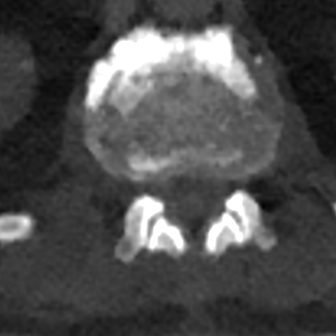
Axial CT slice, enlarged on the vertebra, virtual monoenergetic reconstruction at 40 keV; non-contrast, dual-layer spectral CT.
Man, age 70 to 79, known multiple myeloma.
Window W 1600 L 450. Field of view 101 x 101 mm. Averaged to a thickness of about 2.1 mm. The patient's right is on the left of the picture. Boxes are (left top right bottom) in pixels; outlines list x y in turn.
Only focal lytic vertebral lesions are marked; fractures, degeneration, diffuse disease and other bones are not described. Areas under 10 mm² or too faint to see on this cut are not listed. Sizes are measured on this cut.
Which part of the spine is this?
The slice lies in the thoracic and lumbar spine.
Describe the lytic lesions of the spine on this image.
No focal lytic lesion is marked on this image.